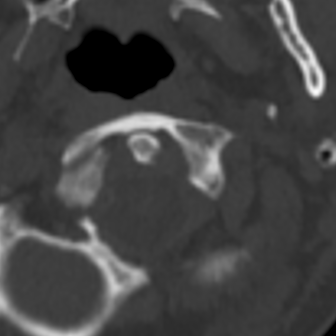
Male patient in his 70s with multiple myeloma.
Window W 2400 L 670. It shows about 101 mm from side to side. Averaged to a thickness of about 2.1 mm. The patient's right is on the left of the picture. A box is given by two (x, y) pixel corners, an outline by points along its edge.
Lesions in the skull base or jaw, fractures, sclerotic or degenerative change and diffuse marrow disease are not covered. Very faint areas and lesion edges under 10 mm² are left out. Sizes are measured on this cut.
Axial CT of the spine, zoomed in, conventional image; unenhanced low-dose dual-energy scan.
Levels in the slice: C1 and C2.
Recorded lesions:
No lytic lesion was outlined on this cut.